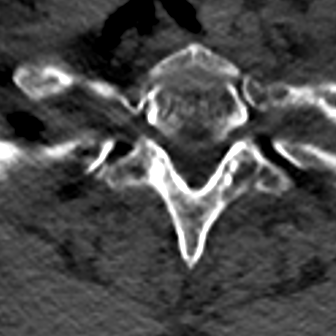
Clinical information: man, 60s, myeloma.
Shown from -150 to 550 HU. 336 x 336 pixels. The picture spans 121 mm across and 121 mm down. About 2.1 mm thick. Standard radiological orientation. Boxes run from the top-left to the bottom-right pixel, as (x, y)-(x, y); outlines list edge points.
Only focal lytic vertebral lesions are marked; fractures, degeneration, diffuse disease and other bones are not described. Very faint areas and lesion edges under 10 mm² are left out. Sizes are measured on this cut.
Spine CT, axial close-up, standard (polyenergetic) image; non-contrast, dual-layer spectral CT.
Cervical and thoracic spine.
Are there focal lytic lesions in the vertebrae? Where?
- Osteolytic lesion, 7 x 5 mm, at (182, 90)-(202, 104).
- Osteolytic lesion, 18 x 8 mm, outline (225, 91) (234, 99) (234, 105) (229, 113) (222, 112) (220, 116) (203, 122) (191, 122) (189, 120) (196, 112) (204, 114) (209, 107) (220, 106) (222, 103) (219, 97); about 10 HU inside.
- Osteolytic lesion, 14 x 4 mm, at (225, 166)-(253, 195).